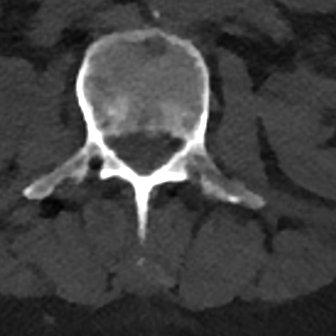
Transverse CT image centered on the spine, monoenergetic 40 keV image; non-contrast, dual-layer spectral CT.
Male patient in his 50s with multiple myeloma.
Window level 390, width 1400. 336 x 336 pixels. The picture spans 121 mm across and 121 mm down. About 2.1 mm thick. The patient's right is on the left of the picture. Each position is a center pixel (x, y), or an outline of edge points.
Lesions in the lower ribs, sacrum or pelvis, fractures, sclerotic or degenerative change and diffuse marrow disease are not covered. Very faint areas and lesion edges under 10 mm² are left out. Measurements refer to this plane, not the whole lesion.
The slice lies in the lumbar spine.
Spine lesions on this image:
- 9 by 7 mm focal lytic lesion, at center (154, 46).